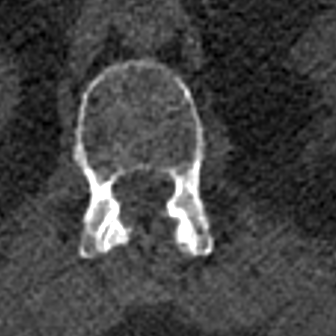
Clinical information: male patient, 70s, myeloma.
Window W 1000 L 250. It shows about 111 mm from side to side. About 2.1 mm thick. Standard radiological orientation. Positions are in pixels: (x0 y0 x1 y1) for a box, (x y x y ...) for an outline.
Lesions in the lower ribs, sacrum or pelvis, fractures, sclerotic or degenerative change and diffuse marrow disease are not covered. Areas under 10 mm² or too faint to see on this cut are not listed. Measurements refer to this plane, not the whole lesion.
Axial CT slice, enlarged on the vertebra, conventional reconstruction; low-dose, no contrast.
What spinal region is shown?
Region: thoracic and lumbar spine.
The vertebra's cross-section is at (75 60 213 257).
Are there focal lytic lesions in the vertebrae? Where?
No lytic lesion was outlined on this cut.